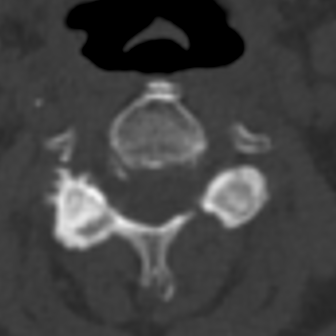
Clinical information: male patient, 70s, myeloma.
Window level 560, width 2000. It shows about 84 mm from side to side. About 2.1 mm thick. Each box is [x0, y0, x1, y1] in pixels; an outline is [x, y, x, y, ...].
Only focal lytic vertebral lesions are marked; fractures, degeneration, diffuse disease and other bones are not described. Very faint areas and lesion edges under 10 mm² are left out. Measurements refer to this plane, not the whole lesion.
Spine CT, axial close-up, conventional image; low-dose, no contrast.
Cervical spine.
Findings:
No lytic lesion is recorded on this cut.